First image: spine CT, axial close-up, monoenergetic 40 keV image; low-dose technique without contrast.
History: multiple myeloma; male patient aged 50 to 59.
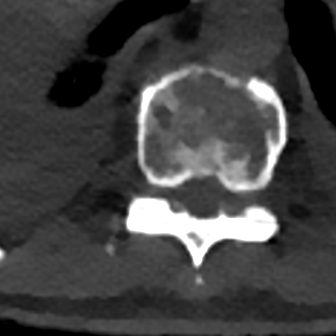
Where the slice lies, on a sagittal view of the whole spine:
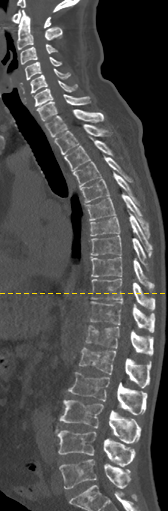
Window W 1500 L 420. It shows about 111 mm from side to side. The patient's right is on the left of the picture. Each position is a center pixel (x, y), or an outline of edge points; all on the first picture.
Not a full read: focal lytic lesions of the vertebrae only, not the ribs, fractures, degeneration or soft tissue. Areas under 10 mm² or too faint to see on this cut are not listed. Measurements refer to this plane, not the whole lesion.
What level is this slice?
Levels in the slice: T10 and T11.
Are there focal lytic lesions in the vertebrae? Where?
- Focal lytic lesion, 41 x 25 mm, seen as 3 separate areas, of which the first was measured, outline (205, 74) (221, 78) (229, 89) (240, 89) (263, 117) (268, 115) (267, 106) (276, 114) (276, 129) (264, 131) (267, 153) (254, 177) (248, 173) (248, 153) (231, 156) (234, 143) (211, 134) (193, 146) (182, 139) (188, 127) (201, 122) (204, 110) (184, 104) (174, 94) (173, 84) (184, 77) (197, 80), center (158, 153) and center (162, 117).